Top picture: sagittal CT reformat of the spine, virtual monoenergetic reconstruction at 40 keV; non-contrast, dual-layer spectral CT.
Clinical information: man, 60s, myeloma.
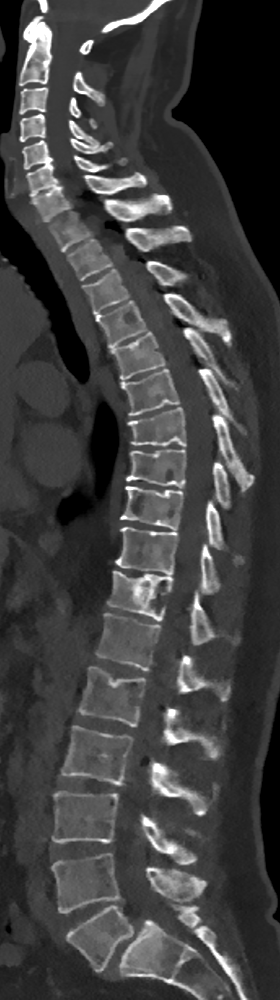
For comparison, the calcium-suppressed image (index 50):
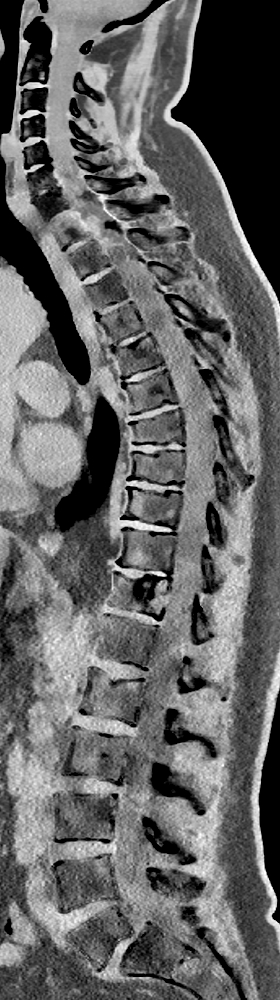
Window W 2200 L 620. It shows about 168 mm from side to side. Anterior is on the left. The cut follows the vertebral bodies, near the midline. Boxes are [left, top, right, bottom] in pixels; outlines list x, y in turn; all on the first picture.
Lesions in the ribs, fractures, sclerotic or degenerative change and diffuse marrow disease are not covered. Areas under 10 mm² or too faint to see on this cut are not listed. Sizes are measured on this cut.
The image shows C1 to L5.
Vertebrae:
C1: [24, 17, 93, 54]
C2: [19, 22, 104, 105]
C3: [19, 87, 94, 127]
C4: [21, 114, 96, 142]
C5: [22, 139, 112, 169]
C6: [26, 156, 125, 196]
C7: [32, 174, 146, 221]
T1: [50, 195, 171, 251]
T2: [68, 226, 190, 279]
T3: [82, 262, 184, 313]
T4: [95, 294, 230, 347]
T5: [112, 328, 236, 385]
T6: [121, 369, 246, 434]
T7: [128, 408, 252, 489]
T8: [127, 450, 230, 508]
T9: [121, 486, 223, 547]
T10: [115, 527, 219, 593]
T11: [107, 572, 213, 643]
T12: [95, 613, 230, 700]
L1: [79, 667, 218, 758]
L2: [61, 727, 205, 814]
L3: [51, 792, 195, 863]
L4: [51, 854, 205, 911]
L5: [66, 907, 133, 970]
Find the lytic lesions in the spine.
[{"label": "osteolytic lesion", "size": "9 x 7 mm", "location": "[123, 312, 137, 323]"},
{"label": "osteolytic lesion", "size": "7 x 5 mm", "location": "[165, 469, 173, 479]"},
{"label": "osteolytic lesion", "size": "12 x 7 mm", "location": "[131, 495, 144, 512]"},
{"label": "osteolytic lesion", "size": "21 x 8 mm", "location": "[149, 580, 166, 614]"},
{"label": "osteolytic lesion", "size": "7 x 4 mm", "location": "[127, 683, 137, 689]"},
{"label": "osteolytic lesion", "size": "7 x 4 mm", "location": "[96, 867, 106, 873]"}]